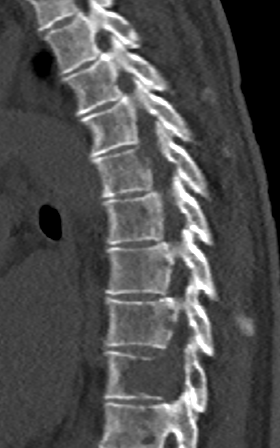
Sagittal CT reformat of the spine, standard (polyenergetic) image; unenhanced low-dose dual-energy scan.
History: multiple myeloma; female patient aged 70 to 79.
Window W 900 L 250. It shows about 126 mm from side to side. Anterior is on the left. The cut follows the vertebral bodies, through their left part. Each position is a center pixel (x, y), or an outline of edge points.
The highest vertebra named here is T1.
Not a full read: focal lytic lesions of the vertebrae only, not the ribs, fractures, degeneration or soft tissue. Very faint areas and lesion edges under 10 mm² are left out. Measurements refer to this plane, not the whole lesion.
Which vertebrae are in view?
Vertebrae in view: T1 to T10.
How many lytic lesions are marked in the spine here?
Four osteolytic lesions.
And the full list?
Osteolytic lesion, 6 x 4 mm, at center (140, 157).
Osteolytic lesion, 31 x 18 mm, outline (164, 355) (182, 356) (181, 380) (163, 381) (156, 388) (157, 393) (154, 395) (145, 392) (135, 395) (123, 390) (120, 378) (129, 361) (150, 360).
Osteolytic lesion, 5 x 4 mm, at center (147, 413).
Osteolytic lesion, 7 x 5 mm, at center (148, 438).